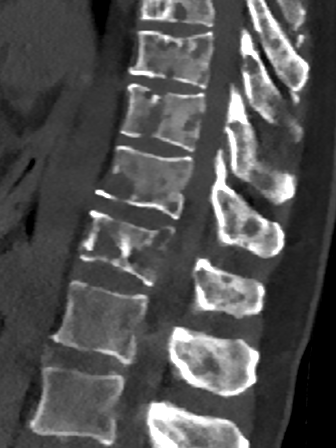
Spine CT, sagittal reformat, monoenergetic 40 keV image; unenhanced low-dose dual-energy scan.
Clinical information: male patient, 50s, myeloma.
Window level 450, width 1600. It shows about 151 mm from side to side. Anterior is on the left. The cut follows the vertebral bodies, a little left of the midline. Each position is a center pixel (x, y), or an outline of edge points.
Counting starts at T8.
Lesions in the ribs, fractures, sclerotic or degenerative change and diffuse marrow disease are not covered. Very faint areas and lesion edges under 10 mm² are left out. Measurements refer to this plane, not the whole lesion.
Vertebrae in view: T8 to L2.
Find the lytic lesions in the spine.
8 x 6 mm focal lytic lesion, at center (178, 11). Focal lytic lesion, 11 x 6 mm, in 4 parts (size of the first), center (197, 48), center (166, 46), center (151, 64) and center (170, 74). Focal lytic lesion, 18 x 10 mm, outline (160, 100) (164, 102) (161, 112) (163, 116) (157, 126) (157, 131) (151, 135) (141, 134) (137, 131) (139, 127) (139, 118) (146, 117) (150, 112) (149, 108) (158, 105). 10 x 5 mm focal lytic lesion, at center (192, 122). 14 x 11 mm focal lytic lesion, in 2 parts (size of the first), center (118, 185) and center (145, 198). Focal lytic lesion, 5 x 4 mm, at center (172, 206). 19 x 14 mm focal lytic lesion, at center (104, 240). 23 x 15 mm focal lytic lesion, outline (160, 231) (168, 231) (168, 233) (158, 247) (164, 254) (161, 259) (156, 260) (159, 263) (157, 264) (159, 266) (158, 269) (137, 269) (139, 266) (137, 262) (131, 263) (128, 261) (128, 258) (132, 253) (132, 248) (135, 247) (139, 249) (143, 245) (150, 245). Focal lytic lesion, 7 x 4 mm, at center (123, 321).
Total: nine focal lytic lesions. Largest: 23 x 15 mm.